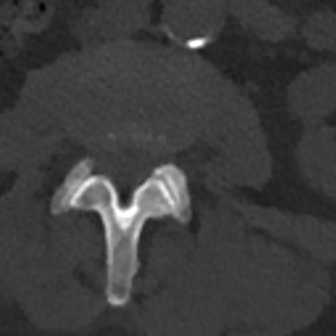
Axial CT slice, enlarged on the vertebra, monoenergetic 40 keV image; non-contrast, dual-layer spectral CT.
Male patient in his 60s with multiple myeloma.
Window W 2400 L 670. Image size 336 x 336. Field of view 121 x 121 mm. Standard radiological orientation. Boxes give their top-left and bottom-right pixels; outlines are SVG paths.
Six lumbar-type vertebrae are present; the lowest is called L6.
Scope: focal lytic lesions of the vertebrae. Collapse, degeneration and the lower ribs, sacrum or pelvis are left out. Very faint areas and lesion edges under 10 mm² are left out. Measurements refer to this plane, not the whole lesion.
Lumbar spine.
The slice cuts parts of L3 and L4.
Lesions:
No lytic lesion is recorded on this cut.